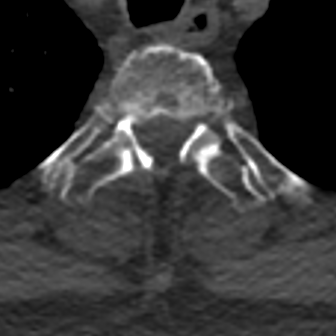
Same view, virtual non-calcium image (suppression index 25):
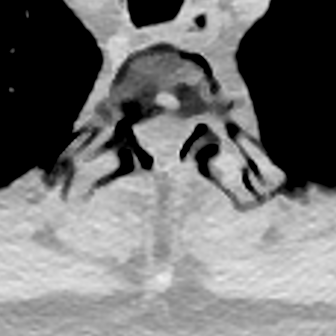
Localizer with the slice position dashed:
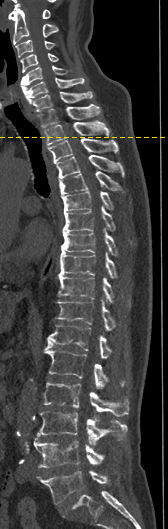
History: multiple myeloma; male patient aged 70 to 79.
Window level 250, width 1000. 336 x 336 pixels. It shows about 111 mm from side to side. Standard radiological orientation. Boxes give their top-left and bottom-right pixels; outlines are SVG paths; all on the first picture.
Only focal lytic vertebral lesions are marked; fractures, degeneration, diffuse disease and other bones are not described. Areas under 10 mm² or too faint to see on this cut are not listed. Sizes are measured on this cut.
First image: axial CT of the spine, zoomed in, conventional image; low-dose technique without contrast.
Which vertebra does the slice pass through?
Levels in the slice: T2 and T3.
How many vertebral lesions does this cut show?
Two focal lytic lesions.
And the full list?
- 7 x 4 mm focal lytic lesion, at x1=156 y1=94 x2=176 y2=105.
- 6 x 3 mm focal lytic lesion, at x1=186 y1=71 x2=200 y2=84.